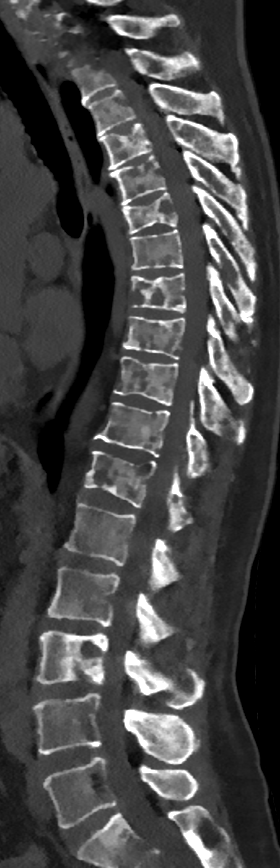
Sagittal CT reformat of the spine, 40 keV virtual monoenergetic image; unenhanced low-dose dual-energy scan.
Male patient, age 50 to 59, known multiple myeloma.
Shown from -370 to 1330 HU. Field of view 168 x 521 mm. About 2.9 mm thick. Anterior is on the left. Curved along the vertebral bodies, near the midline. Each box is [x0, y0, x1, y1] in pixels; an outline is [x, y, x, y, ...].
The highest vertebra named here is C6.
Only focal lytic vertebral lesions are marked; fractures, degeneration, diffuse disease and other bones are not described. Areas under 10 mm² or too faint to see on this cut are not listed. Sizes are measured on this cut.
Vertebrae in view: C6 to L5.
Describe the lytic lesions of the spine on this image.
| Finding | Size | Location |
|---|---|---|
| lytic lesion | partly visible | outline [41, 0, 55, 0, 63, 9, 52, 15, 55, 28, 63, 28, 63, 17, 70, 12, 95, 30, 92, 33, 98, 35, 99, 47, 94, 51, 100, 54, 95, 58, 108, 65, 112, 73, 104, 69, 94, 70, 90, 64, 77, 66, 76, 57, 70, 57, 66, 65, 74, 80, 63, 78, 53, 70, 51, 63, 29, 44, 37, 33, 24, 28, 32, 6] |
| lytic lesion | 6 x 5 mm | seen as 2 separate areas, of which the first was measured, [112, 139, 120, 147] and [118, 152, 127, 159] |
| lytic lesion | 9 x 6 mm | seen as 2 separate areas, of which the first was measured, [126, 166, 140, 177] and [144, 162, 152, 169] |
| lytic lesion | 5 x 4 mm | [137, 185, 143, 192] |
| lytic lesion | 5 x 3 mm | [134, 222, 141, 227] |
| lytic lesion | 11 x 8 mm | [159, 200, 175, 216] |
| lytic lesion | 10 x 5 mm | [138, 248, 146, 263] |
| lytic lesion | 7 x 5 mm | [163, 256, 173, 266] |
| lytic lesion | 8 x 6 mm | [219, 267, 229, 279] |
| lytic lesion | 16 x 9 mm | seen as 2 separate areas, of which the first was measured, [130, 282, 150, 304] and [151, 288, 164, 305] |
| lytic lesion | 10 x 5 mm | seen as 2 separate areas, of which the first was measured, [165, 337, 175, 352] and [139, 340, 145, 349] |
| lytic lesion | 4 x 3 mm | [124, 360, 130, 365] |
| lytic lesion | 17 x 8 mm | [133, 364, 146, 391] |
| lytic lesion | 8 x 7 mm | [108, 427, 119, 438] |
| lytic lesion | 5 x 3 mm | [149, 437, 156, 441] |
| lytic lesion | 4 x 3 mm | [151, 413, 156, 418] |
| lytic lesion | 19 x 11 mm | [94, 456, 112, 485] |
| lytic lesion | 10 x 7 mm | [125, 485, 137, 498] |
| lytic lesion | 11 x 7 mm | [133, 463, 151, 475] |
| lytic lesion | 14 x 10 mm | seen as 2 separate areas, of which the first was measured, [81, 642, 101, 658] and [74, 665, 86, 679] |
| lytic lesion | 15 x 10 mm | [91, 771, 108, 793] |